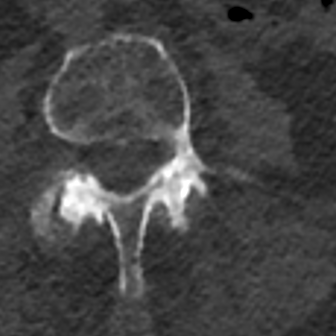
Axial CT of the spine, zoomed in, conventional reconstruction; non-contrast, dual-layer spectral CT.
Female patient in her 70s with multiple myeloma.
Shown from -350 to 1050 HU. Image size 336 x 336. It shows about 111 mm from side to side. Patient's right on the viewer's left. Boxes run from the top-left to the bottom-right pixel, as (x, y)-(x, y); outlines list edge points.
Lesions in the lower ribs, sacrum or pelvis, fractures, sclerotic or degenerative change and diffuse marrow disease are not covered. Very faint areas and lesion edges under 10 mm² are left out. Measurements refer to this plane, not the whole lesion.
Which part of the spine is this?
Lumbar spine.
Levels in the slice: L3 and L4.
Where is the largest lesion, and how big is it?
Focal lytic lesion, 16 by 12 mm, outline (154, 77) (172, 77) (180, 87) (183, 110) (173, 120) (164, 120) (160, 110) (155, 108) (155, 103) (143, 96) (146, 84).
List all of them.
Focal lytic lesion, 16 by 12 mm, outline (154, 77) (172, 77) (180, 87) (183, 110) (173, 120) (164, 120) (160, 110) (155, 108) (155, 103) (143, 96) (146, 84).
Focal lytic lesion, 6 by 4 mm, at (144, 48)-(157, 64).